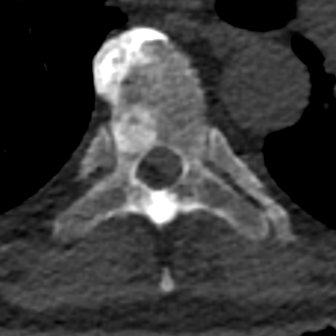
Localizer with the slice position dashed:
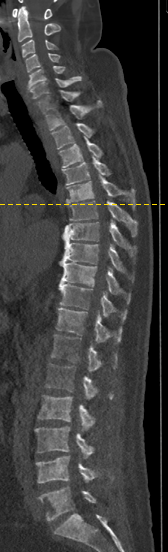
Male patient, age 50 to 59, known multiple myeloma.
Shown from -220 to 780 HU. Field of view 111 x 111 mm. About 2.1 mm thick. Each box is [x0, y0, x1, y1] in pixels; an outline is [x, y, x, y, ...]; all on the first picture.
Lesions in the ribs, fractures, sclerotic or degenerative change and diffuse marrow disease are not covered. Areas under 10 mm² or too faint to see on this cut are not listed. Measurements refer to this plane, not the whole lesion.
Top picture: spine CT, axial close-up, conventional reconstruction; unenhanced low-dose dual-energy scan.
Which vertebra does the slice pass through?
Level: T6.
T6 lies at [53, 28, 267, 239].
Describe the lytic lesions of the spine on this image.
No lytic lesion is recorded on this cut.